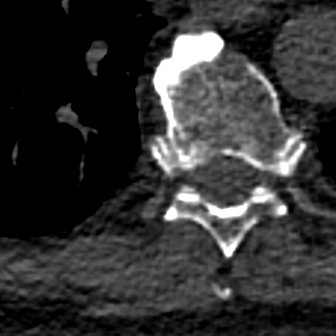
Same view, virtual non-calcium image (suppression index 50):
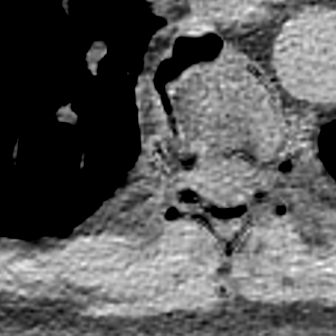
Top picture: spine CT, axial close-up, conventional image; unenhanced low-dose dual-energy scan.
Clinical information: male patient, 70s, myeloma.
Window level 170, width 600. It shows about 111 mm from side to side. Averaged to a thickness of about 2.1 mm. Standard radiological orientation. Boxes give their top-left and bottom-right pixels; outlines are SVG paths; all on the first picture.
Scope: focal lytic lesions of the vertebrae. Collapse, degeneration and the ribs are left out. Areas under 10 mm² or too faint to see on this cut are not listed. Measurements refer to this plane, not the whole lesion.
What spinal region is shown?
Thoracic spine.
Vertebra: x1=152 y1=37 x2=296 y2=255.
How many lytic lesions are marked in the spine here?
Two focal lytic lesions.
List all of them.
- 7 x 5 mm focal lytic lesion, at x1=188 y1=126 x2=206 y2=140.
- 37 x 13 mm focal lytic lesion, outline M222 58H227L230 61L229 66L241 70L243 76H254L260 82L261 89L269 94L270 112L278 118L281 127L278 145L270 158L259 157V143L253 136V118L259 117L261 112L254 110L252 103L245 99L244 81H231L214 72Z.